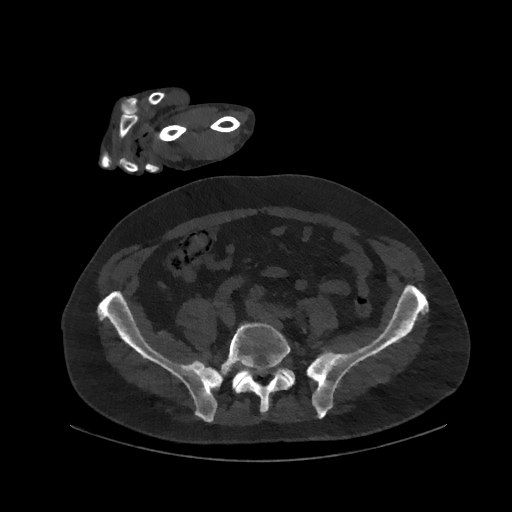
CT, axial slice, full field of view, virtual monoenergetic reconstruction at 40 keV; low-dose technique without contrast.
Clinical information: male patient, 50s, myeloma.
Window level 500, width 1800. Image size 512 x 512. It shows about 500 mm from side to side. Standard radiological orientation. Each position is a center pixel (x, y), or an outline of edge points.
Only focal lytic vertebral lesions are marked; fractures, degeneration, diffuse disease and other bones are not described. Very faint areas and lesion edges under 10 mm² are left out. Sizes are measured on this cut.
Region: lumbar spine.
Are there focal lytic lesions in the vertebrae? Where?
14 mm focal osteolytic lesion, at center (261, 360).
In all, one focal osteolytic lesion on this image.